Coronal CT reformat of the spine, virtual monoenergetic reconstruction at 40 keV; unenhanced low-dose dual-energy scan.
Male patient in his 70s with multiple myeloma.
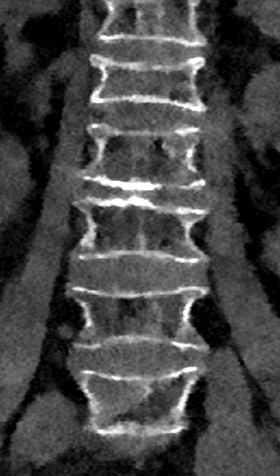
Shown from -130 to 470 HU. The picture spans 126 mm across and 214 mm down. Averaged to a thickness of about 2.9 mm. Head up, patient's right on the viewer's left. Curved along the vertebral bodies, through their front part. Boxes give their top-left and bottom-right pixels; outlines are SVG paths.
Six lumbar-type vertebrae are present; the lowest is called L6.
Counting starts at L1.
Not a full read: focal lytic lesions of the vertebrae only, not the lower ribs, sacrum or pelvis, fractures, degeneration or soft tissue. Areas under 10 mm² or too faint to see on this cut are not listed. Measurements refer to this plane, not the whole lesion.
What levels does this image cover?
Levels shown: L1 to L6.
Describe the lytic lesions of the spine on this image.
- 14 by 12 mm focal lytic lesion, outline M128 5L136 10L135 17L137 20L133 23L135 33L119 32L116 29L119 27L117 22L112 26L109 25L112 22L118 21L123 23L125 21L122 18L123 8Z.
- Partly shown focal lytic lesion, at x1=165 y1=0 x2=189 y2=16.
- 6 by 4 mm focal lytic lesion, at x1=154 y1=139 x2=162 y2=150.
- 44 by 20 mm focal lytic lesion, outline M93 206L117 208L113 214L115 219L132 206L171 215L185 232L174 236L167 234L171 244L164 246H160L162 240L154 236V243L149 245L151 239L147 234L151 232L144 225L142 217L137 224L131 249H127L121 241L111 244L106 238L104 249L99 251L95 244L98 223L90 211Z.
- 26 by 17 mm focal lytic lesion, outline M97 297L100 298L98 303L108 314L112 322L118 317L119 299H134V306L142 299L146 306L137 311L136 317H130L124 323L126 327L122 333L104 332L95 321L92 304L88 299H91L93 302Z.
- 26 by 12 mm focal lytic lesion, in 2 parts (size of the first), outline M156 391L165 395L163 405L169 407L166 415H162L156 420H150L143 424H140L138 421H130L128 424H122L119 421L114 420L115 417L121 414L138 412L140 410L157 409L158 405L151 404L149 400V397L152 400L157 398L153 397V394Z and x1=173 y1=377 x2=182 y2=385.